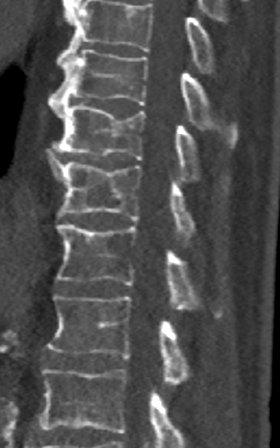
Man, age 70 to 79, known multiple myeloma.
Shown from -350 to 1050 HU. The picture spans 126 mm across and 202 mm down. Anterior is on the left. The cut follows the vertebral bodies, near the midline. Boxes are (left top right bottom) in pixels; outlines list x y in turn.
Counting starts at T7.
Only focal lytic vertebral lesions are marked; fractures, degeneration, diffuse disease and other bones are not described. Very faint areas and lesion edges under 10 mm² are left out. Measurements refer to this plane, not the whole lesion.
Sagittal CT reformat of the spine, standard (polyenergetic) image; unenhanced low-dose dual-energy scan.
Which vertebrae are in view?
Levels shown: T7 to L3.
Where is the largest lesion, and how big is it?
21 x 11 mm lytic lesion, in 2 parts (size of the first), outline (105 183 108 184 110 196 119 201 114 207 104 205 92 206 81 202 79 198 75 198 74 196 74 194 77 193 84 198 90 189) and (72 171 86 186).
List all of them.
10 x 6 mm lytic lesion, at (83 70 95 91).
13 x 7 mm lytic lesion, at (75 113 91 137).
21 x 11 mm lytic lesion, in 2 parts (size of the first), outline (105 183 108 184 110 196 119 201 114 207 104 205 92 206 81 202 79 198 75 198 74 196 74 194 77 193 84 198 90 189) and (72 171 86 186).
10 x 6 mm lytic lesion, at (53 379 65 399).